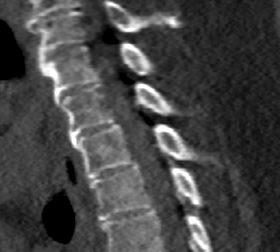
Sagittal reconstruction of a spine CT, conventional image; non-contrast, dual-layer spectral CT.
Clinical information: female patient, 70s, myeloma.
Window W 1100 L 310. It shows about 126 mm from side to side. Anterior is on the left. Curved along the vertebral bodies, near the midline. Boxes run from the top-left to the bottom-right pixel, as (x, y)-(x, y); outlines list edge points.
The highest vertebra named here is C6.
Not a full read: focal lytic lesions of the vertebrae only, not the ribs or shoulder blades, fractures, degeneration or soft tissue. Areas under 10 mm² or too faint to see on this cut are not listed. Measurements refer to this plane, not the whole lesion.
Levels shown: C6 to T5.
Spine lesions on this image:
[{"label": "lytic lesion", "size": "partly shown", "location": "(44, 0)-(56, 7)"},
{"label": "lytic lesion", "size": "6 x 4 mm", "location": "(100, 99)-(110, 108)"},
{"label": "lytic lesion", "size": "6 x 5 mm", "location": "(90, 153)-(101, 166)"},
{"label": "lytic lesion", "size": "7 x 4 mm", "location": "(105, 137)-(117, 147)"},
{"label": "lytic lesion", "size": "8 x 6 mm", "location": "(98, 200)-(112, 214)"}]